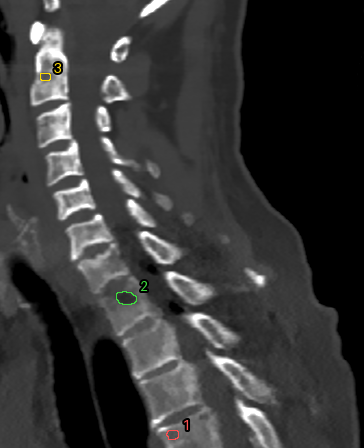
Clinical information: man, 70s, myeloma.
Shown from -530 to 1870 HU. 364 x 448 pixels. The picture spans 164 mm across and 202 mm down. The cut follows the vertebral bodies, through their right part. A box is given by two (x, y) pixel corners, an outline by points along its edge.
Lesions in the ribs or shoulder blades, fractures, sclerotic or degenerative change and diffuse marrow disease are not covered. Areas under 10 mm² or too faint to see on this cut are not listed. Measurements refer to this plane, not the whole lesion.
Sagittal CT reformat of the spine, monoenergetic 40 keV image; low-dose, no contrast.
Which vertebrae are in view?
Levels shown: C1 to T4.
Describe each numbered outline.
1. 0.5 x 0.3 cm lytic lesion, at (167, 431)-(177, 438).
2. 0.9 x 0.5 cm lytic lesion, at (117, 292)-(135, 303).
3. 0.4 x 0.2 cm lytic lesion, at (41, 74)-(49, 79).